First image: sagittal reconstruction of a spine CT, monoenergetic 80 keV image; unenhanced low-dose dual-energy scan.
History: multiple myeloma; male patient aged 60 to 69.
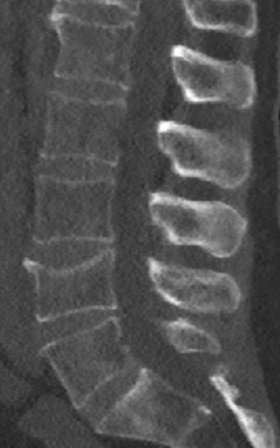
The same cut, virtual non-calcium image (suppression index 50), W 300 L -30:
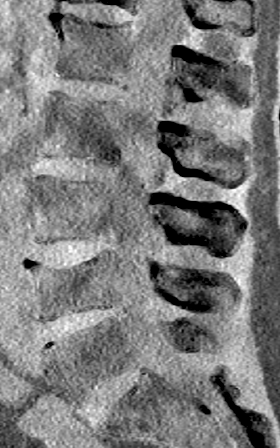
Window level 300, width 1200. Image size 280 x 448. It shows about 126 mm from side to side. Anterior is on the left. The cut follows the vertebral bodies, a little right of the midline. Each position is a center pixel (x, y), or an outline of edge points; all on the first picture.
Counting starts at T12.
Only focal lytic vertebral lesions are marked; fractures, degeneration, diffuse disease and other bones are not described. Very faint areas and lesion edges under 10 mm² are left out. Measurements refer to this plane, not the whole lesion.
Vertebrae in view: T12 to L5.
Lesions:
11 mm focal lytic lesion, at center (236, 14). Focal lytic lesion, 7 mm, at center (188, 219). Focal lytic lesion, 16 mm, at center (92, 287). 14 mm focal lytic lesion, outline (108, 338) (114, 339) (124, 355) (124, 361) (121, 365) (117, 365) (116, 357) (113, 357) (111, 360) (105, 359) (103, 356) (106, 354) (104, 352) (106, 350) (98, 348) (102, 345) (102, 341).
In all, four focal lytic lesions on this image. The largest measures 16 mm.